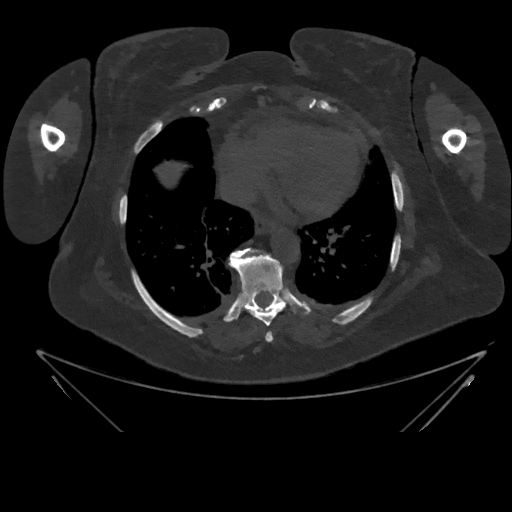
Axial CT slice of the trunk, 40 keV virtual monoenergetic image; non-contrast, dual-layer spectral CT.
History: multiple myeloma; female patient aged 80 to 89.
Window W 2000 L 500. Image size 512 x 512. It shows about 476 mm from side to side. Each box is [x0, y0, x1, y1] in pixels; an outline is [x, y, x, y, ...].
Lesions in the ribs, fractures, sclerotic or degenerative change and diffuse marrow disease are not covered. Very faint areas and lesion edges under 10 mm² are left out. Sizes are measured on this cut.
Thoracic spine.
The slice cuts parts of T8, T9, T10 and T11.
T10 lies at [229, 256, 285, 310].
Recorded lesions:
No focal lytic lesion is marked on this image.